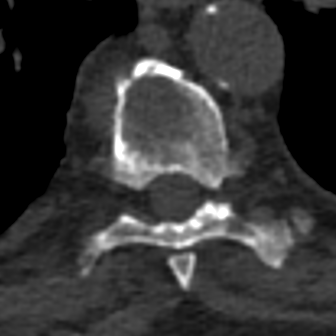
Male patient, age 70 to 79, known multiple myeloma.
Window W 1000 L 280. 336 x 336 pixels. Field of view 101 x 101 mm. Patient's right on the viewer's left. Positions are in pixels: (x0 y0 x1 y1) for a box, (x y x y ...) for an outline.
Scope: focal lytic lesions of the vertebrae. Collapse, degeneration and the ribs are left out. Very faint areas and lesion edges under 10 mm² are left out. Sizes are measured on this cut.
Axial CT of the spine, zoomed in, standard (polyenergetic) image; low-dose technique without contrast.
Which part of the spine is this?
Region: thoracic spine.
The vertebra's cross-section is at (87 58 292 264).
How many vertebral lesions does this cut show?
One focal lytic lesion.
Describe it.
- 23 mm focal lytic lesion, outline (144 76 160 76 168 80 192 104 191 111 182 118 187 137 170 139 150 134 144 147 135 137 137 126 128 120 125 103 129 89).